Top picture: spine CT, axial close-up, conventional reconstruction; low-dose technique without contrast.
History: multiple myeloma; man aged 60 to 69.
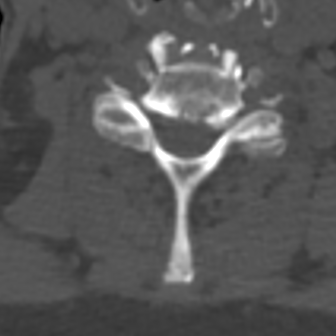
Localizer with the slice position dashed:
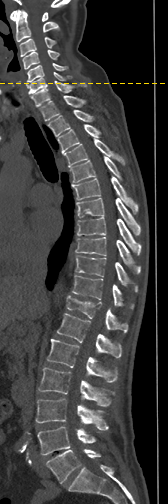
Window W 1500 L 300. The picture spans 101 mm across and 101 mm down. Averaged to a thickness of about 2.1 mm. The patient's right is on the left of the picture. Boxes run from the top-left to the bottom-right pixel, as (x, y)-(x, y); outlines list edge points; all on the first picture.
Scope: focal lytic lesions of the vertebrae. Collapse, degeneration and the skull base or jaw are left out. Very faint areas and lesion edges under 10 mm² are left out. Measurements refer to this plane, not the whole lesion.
The slice cuts parts of C6 and C7.
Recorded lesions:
No lytic lesion was outlined on this cut.